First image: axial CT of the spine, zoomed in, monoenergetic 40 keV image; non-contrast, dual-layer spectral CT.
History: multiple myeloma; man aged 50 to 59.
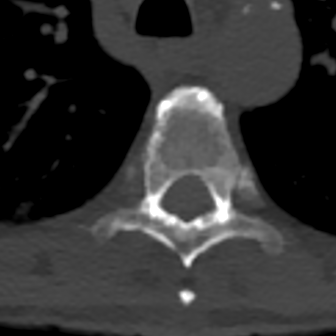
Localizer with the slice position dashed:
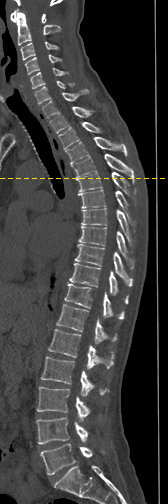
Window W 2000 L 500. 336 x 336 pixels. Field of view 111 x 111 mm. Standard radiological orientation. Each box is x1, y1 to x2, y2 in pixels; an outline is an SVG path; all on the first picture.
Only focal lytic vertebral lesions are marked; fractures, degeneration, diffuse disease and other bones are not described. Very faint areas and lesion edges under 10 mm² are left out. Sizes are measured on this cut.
Levels in the slice: T4 and T5.
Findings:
No focal lytic lesion is marked on this image.